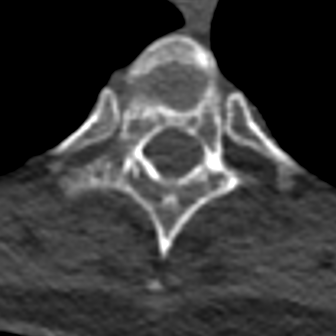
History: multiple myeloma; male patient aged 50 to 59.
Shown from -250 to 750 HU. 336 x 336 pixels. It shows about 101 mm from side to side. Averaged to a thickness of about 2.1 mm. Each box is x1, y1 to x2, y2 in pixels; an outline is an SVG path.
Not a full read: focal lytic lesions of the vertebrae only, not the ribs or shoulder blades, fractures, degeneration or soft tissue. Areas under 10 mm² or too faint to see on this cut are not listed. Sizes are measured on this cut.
Axial CT slice, enlarged on the vertebra, conventional image; non-contrast, dual-layer spectral CT.
Region: thoracic spine.
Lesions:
| Finding | Size | Location |
|---|---|---|
| osteolytic lesion | 8 by 5 mm | x1=198 y1=116 x2=216 y2=141 |